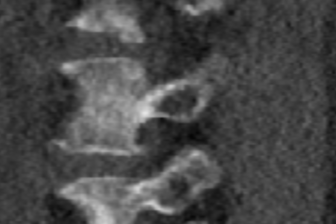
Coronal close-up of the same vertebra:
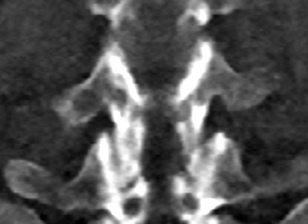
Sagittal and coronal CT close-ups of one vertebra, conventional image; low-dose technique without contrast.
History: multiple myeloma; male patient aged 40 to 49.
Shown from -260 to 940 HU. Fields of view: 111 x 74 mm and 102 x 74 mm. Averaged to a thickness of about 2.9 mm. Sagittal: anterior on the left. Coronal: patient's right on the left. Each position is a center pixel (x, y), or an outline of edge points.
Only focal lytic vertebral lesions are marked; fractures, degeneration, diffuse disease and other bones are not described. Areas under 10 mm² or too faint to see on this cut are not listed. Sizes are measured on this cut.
The pictures show the lumbar spine.
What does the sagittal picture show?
[{"label": "focal lytic lesion", "size": "12 mm", "location": "center (178, 103)"}]
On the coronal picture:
[{"label": "focal lytic lesion", "size": "8 mm", "location": "center (86, 100)"},
{"label": "focal lytic lesion", "size": "8 mm", "location": "center (240, 186)"}]
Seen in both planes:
Sagittal center (178, 103) matches coronal center (86, 100); AP 11 mm, transverse 6 mm, craniocaudal 7 mm.